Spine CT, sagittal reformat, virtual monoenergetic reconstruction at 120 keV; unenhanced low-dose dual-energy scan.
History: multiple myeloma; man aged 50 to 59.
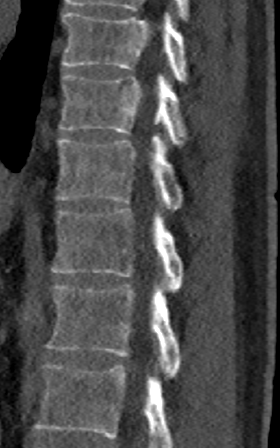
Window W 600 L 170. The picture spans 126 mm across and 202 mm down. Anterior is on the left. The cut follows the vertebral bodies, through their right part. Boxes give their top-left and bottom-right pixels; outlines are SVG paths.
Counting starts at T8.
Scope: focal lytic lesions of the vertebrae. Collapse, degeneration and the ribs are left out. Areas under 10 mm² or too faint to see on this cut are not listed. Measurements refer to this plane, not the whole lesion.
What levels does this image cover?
Vertebrae in view: T8 to L2.
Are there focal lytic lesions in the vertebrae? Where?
7 by 5 mm focal lytic lesion, at x1=92 y1=22 x2=102 y2=35.
7 by 5 mm focal lytic lesion, at x1=108 y1=25 x2=121 y2=35.
7 by 4 mm focal lytic lesion, at x1=118 y1=79 x2=132 y2=88.
12 by 4 mm focal lytic lesion, at x1=67 y1=156 x2=76 y2=182.
12 by 7 mm focal lytic lesion, at x1=71 y1=380 x2=87 y2=404.